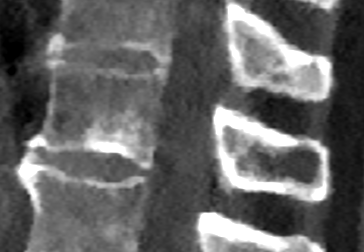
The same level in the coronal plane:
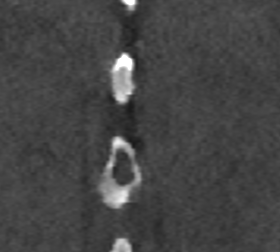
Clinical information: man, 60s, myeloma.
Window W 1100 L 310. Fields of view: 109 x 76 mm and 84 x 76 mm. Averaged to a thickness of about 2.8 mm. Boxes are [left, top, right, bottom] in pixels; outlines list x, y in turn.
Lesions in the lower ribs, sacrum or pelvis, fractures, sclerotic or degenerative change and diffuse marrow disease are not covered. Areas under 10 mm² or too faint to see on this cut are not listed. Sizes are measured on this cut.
Two enlarged CT reformats of a vertebra, sagittal then coronal, monoenergetic 40 keV image; low-dose, no contrast.
Region: thoracic and lumbar spine.
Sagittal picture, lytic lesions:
Focal osteolytic lesion, 6 by 3 mm, at [53, 111, 65, 129]. Focal osteolytic lesion, 12 by 9 mm, at [280, 150, 319, 181].
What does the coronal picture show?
10 by 5 mm focal osteolytic lesion, at [113, 151, 130, 184].
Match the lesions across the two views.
The lesion at [280, 150, 319, 181] (sagittal) is the one at [113, 151, 130, 184] (coronal): 12 mm front to back, 5 mm side to side, 10 mm tall.